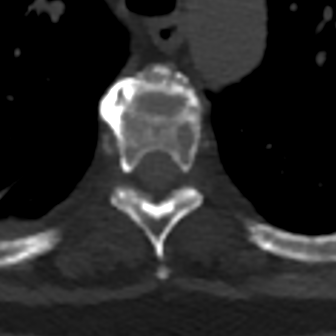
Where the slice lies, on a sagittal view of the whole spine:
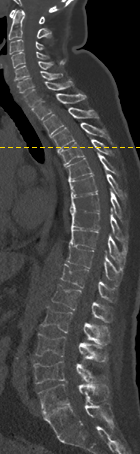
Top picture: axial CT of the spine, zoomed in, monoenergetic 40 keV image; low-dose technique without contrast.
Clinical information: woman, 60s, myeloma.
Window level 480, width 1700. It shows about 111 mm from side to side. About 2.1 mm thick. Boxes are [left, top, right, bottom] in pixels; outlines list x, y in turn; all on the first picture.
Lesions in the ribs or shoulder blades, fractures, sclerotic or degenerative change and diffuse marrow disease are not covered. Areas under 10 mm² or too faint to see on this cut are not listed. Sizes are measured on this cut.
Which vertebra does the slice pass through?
Levels in the slice: T3 and T4.
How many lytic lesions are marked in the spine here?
One lytic lesion.
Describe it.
- Lytic lesion, 8 x 4 mm, at [178, 125, 191, 150].